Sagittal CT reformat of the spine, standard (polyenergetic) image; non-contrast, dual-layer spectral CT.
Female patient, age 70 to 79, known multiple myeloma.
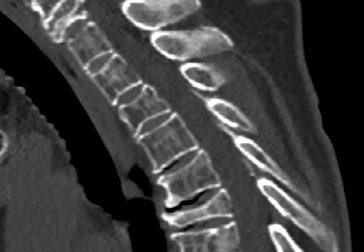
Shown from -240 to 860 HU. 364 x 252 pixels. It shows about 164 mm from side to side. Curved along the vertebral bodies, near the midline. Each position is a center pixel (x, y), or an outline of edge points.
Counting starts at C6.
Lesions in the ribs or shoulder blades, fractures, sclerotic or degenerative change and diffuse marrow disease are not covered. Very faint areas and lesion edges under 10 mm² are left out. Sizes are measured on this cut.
The image shows C6 to T7.
Findings:
Focal osteolytic lesion, partly visible, at center (48, 6). 5 mm focal osteolytic lesion, at center (111, 91). Focal osteolytic lesion, 12 mm, at center (134, 114); attenuation near 20 HU. Focal osteolytic lesion, 14 mm, outline (153, 134) (155, 135) (152, 143) (154, 148) (165, 143) (163, 150) (169, 154) (163, 160) (158, 160) (154, 157) (142, 140) (149, 138); attenuation near 70 HU. 9 mm focal osteolytic lesion, at center (178, 128). Focal osteolytic lesion, 6 mm, at center (177, 185). Focal osteolytic lesion, 9 mm, at center (206, 176). Partly visible focal osteolytic lesion, at center (211, 246).
Summary: eight focal osteolytic lesions.